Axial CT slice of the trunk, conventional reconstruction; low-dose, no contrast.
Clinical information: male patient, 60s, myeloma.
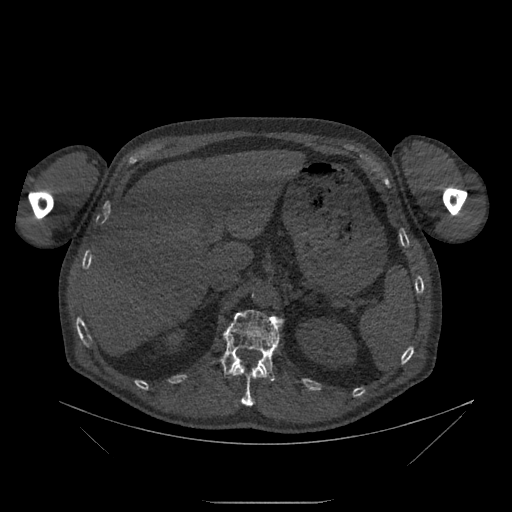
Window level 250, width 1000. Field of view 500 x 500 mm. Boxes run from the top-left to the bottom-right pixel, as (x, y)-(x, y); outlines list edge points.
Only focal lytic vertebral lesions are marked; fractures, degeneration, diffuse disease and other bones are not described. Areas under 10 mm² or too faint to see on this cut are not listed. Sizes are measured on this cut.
Thoracic and lumbar spine.
The vertebra's cross-section is at (220, 310)-(282, 380).
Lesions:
| Finding | Size | Location |
|---|---|---|
| focal osteolytic lesion | 8 x 5 mm | (226, 358)-(230, 365) |
| focal osteolytic lesion | 15 x 8 mm, mean about -30 HU | seen as 2 separate areas, of which the first was measured, (231, 332)-(240, 346) and (241, 336)-(246, 344) |
| focal osteolytic lesion | 16 x 8 mm, mean about -10 HU | (237, 314)-(251, 322) |
| focal osteolytic lesion | 11 x 8 mm, mean about 40 HU | (264, 322)-(271, 332) |